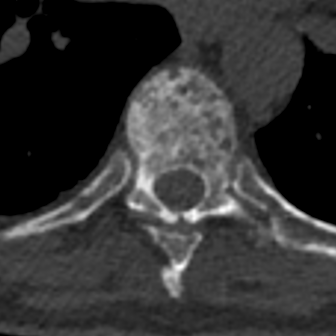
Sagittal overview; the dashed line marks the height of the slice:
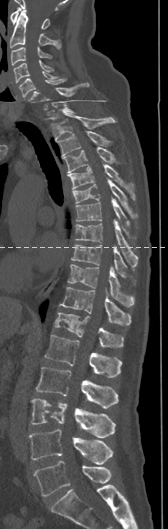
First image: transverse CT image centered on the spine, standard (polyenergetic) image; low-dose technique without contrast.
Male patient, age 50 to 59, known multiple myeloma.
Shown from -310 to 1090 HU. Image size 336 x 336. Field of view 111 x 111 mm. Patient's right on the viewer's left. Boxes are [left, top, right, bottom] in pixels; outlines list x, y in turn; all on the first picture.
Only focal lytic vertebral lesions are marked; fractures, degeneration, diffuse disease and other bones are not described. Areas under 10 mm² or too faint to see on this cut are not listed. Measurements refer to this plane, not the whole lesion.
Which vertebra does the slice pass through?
Levels in the slice: T8 and T9.
T9 lies at [128, 67, 264, 234].
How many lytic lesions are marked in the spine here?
One focal osteolytic lesion.
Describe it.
- Focal osteolytic lesion, 5 x 4 mm, seen as 2 separate areas, of which the first was measured, [208, 120, 221, 133] and [220, 138, 230, 148].